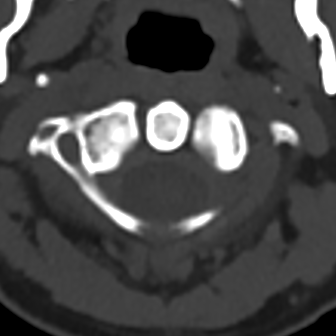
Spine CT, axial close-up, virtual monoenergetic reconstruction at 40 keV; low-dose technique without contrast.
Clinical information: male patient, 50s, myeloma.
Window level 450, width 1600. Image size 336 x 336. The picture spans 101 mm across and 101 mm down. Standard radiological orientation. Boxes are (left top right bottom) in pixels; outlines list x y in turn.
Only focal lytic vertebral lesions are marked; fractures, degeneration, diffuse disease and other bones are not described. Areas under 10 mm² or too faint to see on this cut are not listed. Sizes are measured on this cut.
The slice cuts parts of C1 and C2.
The vertebra's cross-section is at (30 102 297 231).
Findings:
No lytic lesion is recorded on this cut.